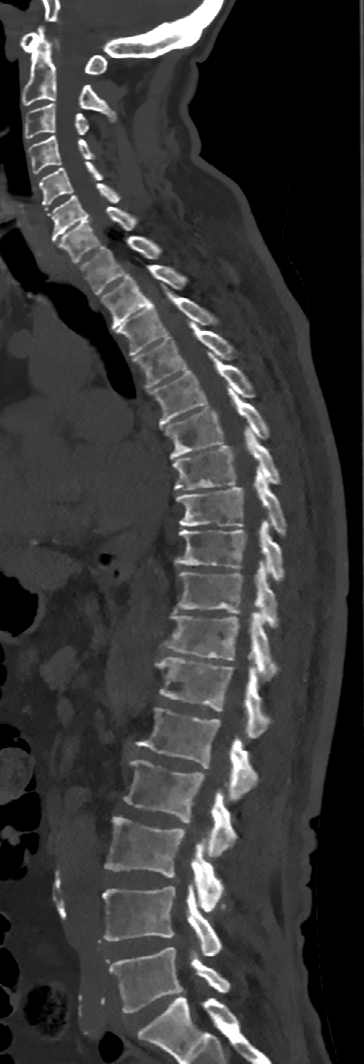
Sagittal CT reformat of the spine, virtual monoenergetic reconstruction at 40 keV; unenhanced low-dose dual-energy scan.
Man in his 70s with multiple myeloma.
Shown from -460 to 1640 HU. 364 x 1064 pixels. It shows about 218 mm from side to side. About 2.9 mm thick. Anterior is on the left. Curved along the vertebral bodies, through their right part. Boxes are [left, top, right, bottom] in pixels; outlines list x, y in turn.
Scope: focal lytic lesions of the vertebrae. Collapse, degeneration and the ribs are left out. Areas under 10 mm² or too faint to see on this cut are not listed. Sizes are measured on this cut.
Vertebrae in view: C1 to L5.
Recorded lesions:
| Label | Size on this cut | Position |
|---|---|---|
| lytic lesion | 2.0 x 0.7 cm | [26, 70, 43, 99] |
| lytic lesion | 1.5 x 0.8 cm | [29, 111, 42, 133] |
| lytic lesion | 0.5 x 0.4 cm | [35, 160, 41, 167] |
| lytic lesion | 0.7 x 0.4 cm | [111, 293, 119, 303] |
| lytic lesion | 0.4 x 0.3 cm | [117, 310, 122, 314] |
| lytic lesion | 1.2 x 0.9 cm | [182, 429, 196, 445] |
| lytic lesion | 0.6 x 0.3 cm | [185, 464, 190, 472] |
| lytic lesion | 0.6 x 0.3 cm | in 2 parts (size of the first), [200, 497, 205, 504] and [200, 506, 205, 512] |
| lytic lesion | 0.5 x 0.4 cm | [220, 515, 226, 522] |
| lytic lesion | 0.9 x 0.8 cm | [190, 534, 202, 546] |
| lytic lesion | 0.6 x 0.4 cm | [218, 557, 225, 563] |
| lytic lesion | 0.5 x 0.4 cm | [224, 535, 230, 542] |
| lytic lesion | 0.9 x 0.6 cm | [169, 682, 182, 692] |